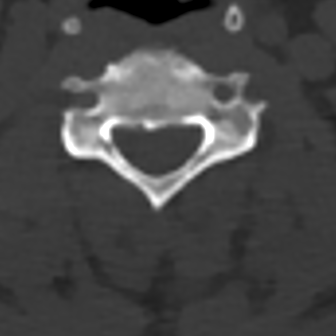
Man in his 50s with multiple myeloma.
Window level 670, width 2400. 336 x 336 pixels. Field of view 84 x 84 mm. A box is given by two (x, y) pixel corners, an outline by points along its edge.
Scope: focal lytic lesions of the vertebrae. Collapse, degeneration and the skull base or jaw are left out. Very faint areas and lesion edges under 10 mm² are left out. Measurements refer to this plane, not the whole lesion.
Axial CT of the spine, zoomed in, monoenergetic 40 keV image; low-dose technique without contrast.
Cervical spine.
The slice passes through C4.
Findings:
No lytic lesion is recorded on this cut.